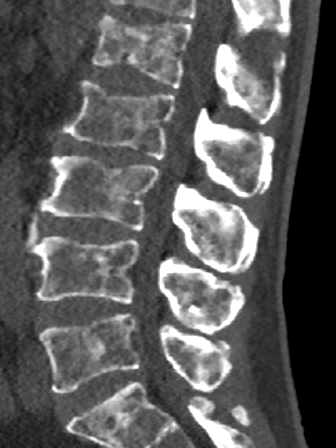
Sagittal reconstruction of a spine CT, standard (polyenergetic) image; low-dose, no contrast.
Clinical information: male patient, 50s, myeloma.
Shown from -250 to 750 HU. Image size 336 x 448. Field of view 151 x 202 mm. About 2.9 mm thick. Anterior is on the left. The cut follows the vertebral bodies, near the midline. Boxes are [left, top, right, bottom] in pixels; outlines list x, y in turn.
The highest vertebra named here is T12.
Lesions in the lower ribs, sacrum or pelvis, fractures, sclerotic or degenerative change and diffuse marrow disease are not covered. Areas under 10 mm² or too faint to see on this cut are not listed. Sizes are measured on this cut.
Vertebrae in view: T12 to L5.
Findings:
| Finding | Size | Location |
|---|---|---|
| osteolytic lesion | partly visible | [177, 0, 189, 7] |
| osteolytic lesion | 6 x 4 mm | [175, 33, 184, 45] |
| osteolytic lesion | 13 x 8 mm | seen as 3 separate areas, of which the first was measured, [78, 119, 106, 136], [91, 95, 107, 105] and [118, 106, 133, 115] |
| osteolytic lesion | 5 x 3 mm | [123, 129, 133, 136] |
| osteolytic lesion | 13 x 9 mm | seen as 2 separate areas, of which the first was measured, [139, 126, 159, 151] and [156, 101, 168, 118] |
| osteolytic lesion | 6 x 4 mm | [243, 180, 254, 191] |
| osteolytic lesion | 24 x 20 mm | outline [83, 165, 92, 165, 95, 169, 102, 170, 100, 183, 94, 186, 94, 191, 104, 194, 108, 209, 104, 209, 91, 201, 88, 206, 94, 209, 89, 207, 87, 211, 84, 211, 82, 205, 74, 207, 69, 202, 71, 197, 61, 196, 67, 195, 70, 191, 64, 190, 63, 186, 71, 179, 72, 172] |
| osteolytic lesion | 23 x 12 mm | seen as 2 separate areas, of which the first was measured, outline [125, 245, 129, 245, 131, 251, 122, 254, 125, 262, 117, 267, 116, 272, 113, 274, 116, 278, 122, 280, 123, 283, 117, 291, 108, 291, 105, 285, 107, 281, 112, 278, 109, 274, 109, 270, 112, 267, 109, 264, 110, 259, 105, 255, 104, 251, 114, 253, 116, 250, 122, 250] and outline [88, 259, 95, 261, 98, 266, 87, 274, 87, 279, 59, 281, 52, 270, 53, 268, 83, 268, 84, 261] |
| osteolytic lesion | 9 x 6 mm | [57, 349, 70, 365] |
| osteolytic lesion | 24 x 14 mm | seen as 2 separate areas, of which the first was measured, outline [98, 328, 110, 330, 114, 335, 119, 333, 118, 339, 115, 342, 122, 344, 125, 348, 131, 349, 130, 353, 133, 361, 131, 363, 124, 363, 121, 360, 117, 362, 109, 360, 103, 363, 101, 357, 105, 354, 107, 348, 97, 334, 90, 330] and [73, 368, 81, 379] |